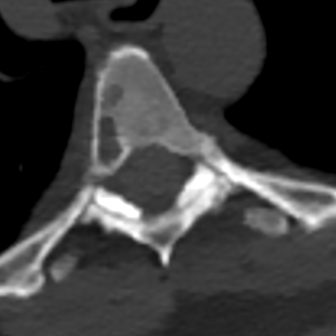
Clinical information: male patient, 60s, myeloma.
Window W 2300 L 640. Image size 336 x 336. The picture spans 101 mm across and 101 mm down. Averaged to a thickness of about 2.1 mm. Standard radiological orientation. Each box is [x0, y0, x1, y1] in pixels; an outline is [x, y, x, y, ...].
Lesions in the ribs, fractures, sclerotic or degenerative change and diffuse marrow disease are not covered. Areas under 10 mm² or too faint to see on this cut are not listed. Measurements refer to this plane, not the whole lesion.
Axial CT of the spine, zoomed in, virtual monoenergetic reconstruction at 40 keV; non-contrast, dual-layer spectral CT.
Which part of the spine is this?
Region: thoracic spine.
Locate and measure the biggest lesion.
1.4 x 0.7 cm lytic lesion, at [97, 117, 121, 163].
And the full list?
1.4 x 0.7 cm lytic lesion, at [97, 117, 121, 163].
0.8 x 0.5 cm lytic lesion, at [104, 84, 122, 109].